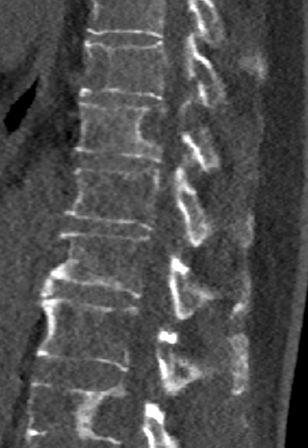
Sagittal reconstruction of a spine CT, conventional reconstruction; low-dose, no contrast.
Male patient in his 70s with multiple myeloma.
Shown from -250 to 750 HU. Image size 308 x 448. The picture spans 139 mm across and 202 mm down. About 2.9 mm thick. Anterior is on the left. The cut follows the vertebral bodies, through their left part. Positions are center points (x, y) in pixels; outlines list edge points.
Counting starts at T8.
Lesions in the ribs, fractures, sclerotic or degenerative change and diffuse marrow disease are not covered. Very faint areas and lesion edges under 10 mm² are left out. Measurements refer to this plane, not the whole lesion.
Levels shown: T8 to L2.
Spine lesions on this image:
| Label | Size on this cut | Position |
|---|---|---|
| focal lytic lesion | partly shown | center (106, 12) |
| focal lytic lesion | 19 x 8 mm | outline (98, 50) (102, 50) (106, 53) (104, 60) (106, 67) (104, 73) (105, 82) (99, 90) (93, 90) (88, 83) (88, 79) (93, 73) (94, 61) (96, 59) (94, 52) |
| focal lytic lesion | 14 x 8 mm | outline (153, 108) (156, 109) (158, 114) (158, 126) (156, 128) (158, 131) (158, 139) (148, 139) (142, 134) (144, 116) |
| focal lytic lesion | 6 x 4 mm | center (88, 201) |
| focal lytic lesion | 6 x 4 mm | center (81, 266) |
| focal lytic lesion | 11 x 9 mm | outline (111, 313) (114, 313) (117, 316) (129, 316) (130, 319) (127, 328) (123, 329) (120, 333) (114, 333) (111, 329) (111, 324) (107, 321) (108, 315) |
| focal lytic lesion | 24 x 20 mm | in 2 parts (size of the first), outline (41, 386) (53, 391) (62, 390) (65, 394) (72, 396) (71, 401) (74, 408) (70, 413) (74, 417) (73, 427) (58, 428) (58, 422) (51, 422) (44, 429) (34, 427) (31, 405) (36, 388) and outline (109, 397) (118, 398) (120, 400) (119, 411) (117, 413) (117, 436) (102, 436) (95, 433) (93, 429) (94, 421) (98, 414) (98, 408) |